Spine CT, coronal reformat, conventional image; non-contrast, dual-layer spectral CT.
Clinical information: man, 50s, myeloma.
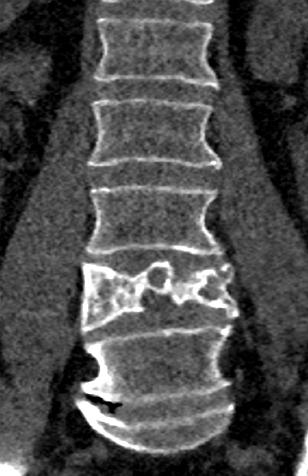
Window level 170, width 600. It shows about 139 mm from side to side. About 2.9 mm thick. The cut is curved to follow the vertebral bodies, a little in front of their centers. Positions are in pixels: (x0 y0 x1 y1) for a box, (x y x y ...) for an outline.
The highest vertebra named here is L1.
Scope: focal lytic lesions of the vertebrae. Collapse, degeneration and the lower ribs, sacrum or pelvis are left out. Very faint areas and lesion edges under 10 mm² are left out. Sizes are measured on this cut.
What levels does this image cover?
Vertebrae in view: L1 to L5.
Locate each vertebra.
L1: (94 19 219 86)
L2: (90 99 221 166)
L3: (85 186 223 254)
L4: (81 261 238 331)
L5: (81 326 230 402)
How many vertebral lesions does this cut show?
Two osteolytic lesions.
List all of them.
- 0.9 x 0.4 cm osteolytic lesion, at (131 29 149 38).
- 0.8 x 0.8 cm osteolytic lesion, at (148 269 165 286).